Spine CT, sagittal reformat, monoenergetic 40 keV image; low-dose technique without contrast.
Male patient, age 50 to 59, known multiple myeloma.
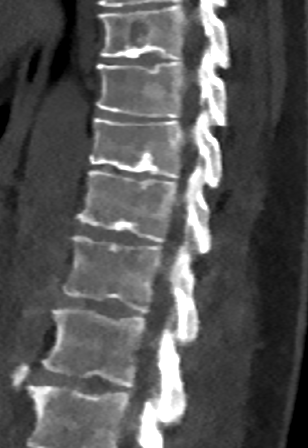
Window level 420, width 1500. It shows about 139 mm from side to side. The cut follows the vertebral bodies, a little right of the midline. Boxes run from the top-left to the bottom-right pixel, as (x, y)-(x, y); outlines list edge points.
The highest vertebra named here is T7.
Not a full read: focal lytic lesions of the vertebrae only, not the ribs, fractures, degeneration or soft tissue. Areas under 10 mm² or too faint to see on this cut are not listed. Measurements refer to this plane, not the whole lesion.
Levels shown: T7 to L2.
Levels:
T7: (99, 0)-(225, 6)
T8: (100, 0)-(230, 67)
T9: (96, 50)-(225, 125)
T10: (90, 111)-(221, 186)
T11: (77, 166)-(209, 253)
T12: (64, 237)-(197, 342)
L1: (42, 309)-(184, 421)
L2: (27, 386)-(162, 447)
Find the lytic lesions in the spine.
- 1.2 x 0.7 cm focal lytic lesion, in 2 parts (size of the first), (130, 20)-(146, 44) and (114, 39)-(123, 48).